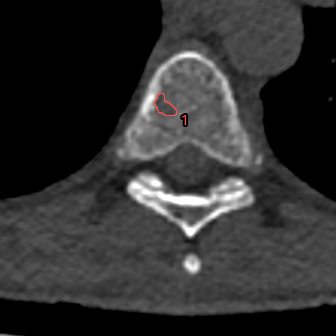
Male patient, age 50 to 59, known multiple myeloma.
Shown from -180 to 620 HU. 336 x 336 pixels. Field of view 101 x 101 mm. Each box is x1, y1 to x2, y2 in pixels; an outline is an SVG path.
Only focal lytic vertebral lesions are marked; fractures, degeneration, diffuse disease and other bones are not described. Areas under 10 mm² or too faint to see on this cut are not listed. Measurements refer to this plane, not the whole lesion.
Spine CT, axial close-up, conventional image; unenhanced low-dose dual-energy scan.
Thoracic spine.
Vertebra: x1=128 y1=51 x2=251 y2=236.
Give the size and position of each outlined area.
1. 7 mm focal osteolytic lesion, at x1=155 y1=94 x2=175 y2=114.